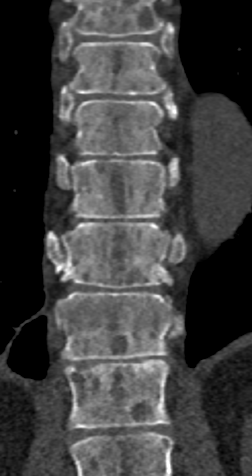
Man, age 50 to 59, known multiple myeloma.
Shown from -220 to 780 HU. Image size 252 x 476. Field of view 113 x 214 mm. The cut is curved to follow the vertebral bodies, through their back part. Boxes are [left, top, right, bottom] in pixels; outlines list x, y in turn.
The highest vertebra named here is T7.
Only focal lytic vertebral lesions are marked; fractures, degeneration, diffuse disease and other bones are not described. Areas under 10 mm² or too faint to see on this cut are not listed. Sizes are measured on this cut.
Coronal reconstruction of a spine CT, standard (polyenergetic) image; low-dose technique without contrast.
Levels shown: T7 to L2.
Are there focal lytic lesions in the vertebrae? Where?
Partly shown focal lytic lesion, at [124, 0, 138, 5]. Focal lytic lesion, 0.9 x 0.7 cm, at [138, 7, 153, 27]. Focal lytic lesion, 1.0 x 0.4 cm, at [113, 51, 122, 72]. Focal lytic lesion, 1.9 x 0.7 cm, at [109, 171, 125, 213]. Focal lytic lesion, 0.7 x 0.3 cm, at [113, 232, 126, 241]. 0.9 x 0.6 cm focal lytic lesion, at [70, 371, 85, 388]. Focal lytic lesion, 1.0 x 0.8 cm, at [129, 402, 150, 421]. Partly shown focal lytic lesion, at [119, 455, 132, 475].
In all, eight focal lytic lesions on this image.